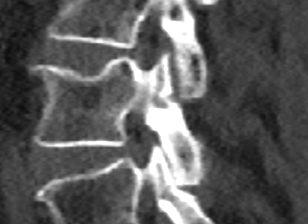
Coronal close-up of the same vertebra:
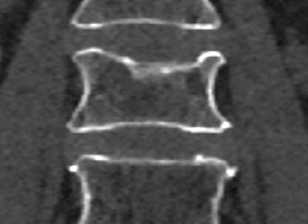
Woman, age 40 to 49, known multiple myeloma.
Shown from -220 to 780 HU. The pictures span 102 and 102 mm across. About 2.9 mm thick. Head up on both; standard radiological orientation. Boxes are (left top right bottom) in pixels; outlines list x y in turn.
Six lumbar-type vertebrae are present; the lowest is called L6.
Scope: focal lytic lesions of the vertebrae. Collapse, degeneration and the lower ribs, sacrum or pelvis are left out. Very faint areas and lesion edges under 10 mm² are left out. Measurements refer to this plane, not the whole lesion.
Sagittal and coronal CT close-ups of one vertebra, standard (polyenergetic) image; low-dose technique without contrast.
Lumbar spine.
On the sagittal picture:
- Partly shown focal osteolytic lesion, in 2 parts, (115 0 128 13) and (134 0 146 9).
- 9 by 7 mm focal osteolytic lesion, at (74 87 100 107); attenuation near 0 HU.
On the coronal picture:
8 by 6 mm focal osteolytic lesion, at (185 73 205 94); attenuation near 0 HU.
Partly shown focal osteolytic lesion, at (122 211 132 223).
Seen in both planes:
Sagittal (74 87 100 107) matches coronal (185 73 205 94); AP 9 mm, transverse 7 mm, craniocaudal 7 mm.